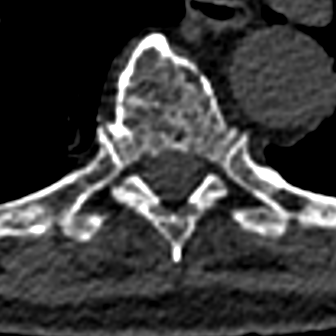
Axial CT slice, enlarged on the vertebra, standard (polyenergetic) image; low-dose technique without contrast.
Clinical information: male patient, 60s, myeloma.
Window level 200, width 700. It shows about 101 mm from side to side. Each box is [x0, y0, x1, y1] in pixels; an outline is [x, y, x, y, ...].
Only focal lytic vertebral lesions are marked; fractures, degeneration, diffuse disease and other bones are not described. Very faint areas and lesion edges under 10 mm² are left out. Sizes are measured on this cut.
The slice lies in the thoracic spine.
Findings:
[{"label": "focal osteolytic lesion", "size": "1.8 x 1.2 cm", "location": "outline [150, 50, 157, 54, 157, 60, 153, 60, 150, 67, 143, 66, 138, 79, 164, 84, 167, 90, 167, 103, 163, 109, 156, 99, 152, 99, 150, 93, 142, 98, 137, 95, 126, 96, 126, 91, 135, 87, 135, 83, 129, 78, 135, 74, 139, 58]"},
{"label": "focal osteolytic lesion", "size": "0.6 x 0.4 cm", "location": "[184, 70, 200, 85]"}]